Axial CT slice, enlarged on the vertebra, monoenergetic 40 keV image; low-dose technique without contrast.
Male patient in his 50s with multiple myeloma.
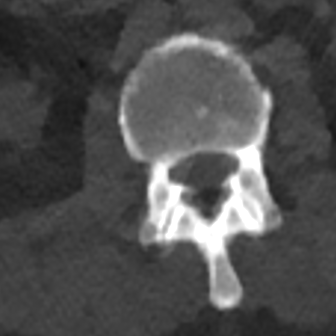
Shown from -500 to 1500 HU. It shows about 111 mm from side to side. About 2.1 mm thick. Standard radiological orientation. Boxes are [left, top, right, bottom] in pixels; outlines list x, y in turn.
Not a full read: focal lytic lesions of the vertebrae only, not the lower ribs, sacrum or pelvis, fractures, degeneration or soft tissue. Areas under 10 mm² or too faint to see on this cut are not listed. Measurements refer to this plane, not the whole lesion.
The slice lies in the lumbar spine.
Spine lesions on this image:
No lytic lesion is recorded on this cut.